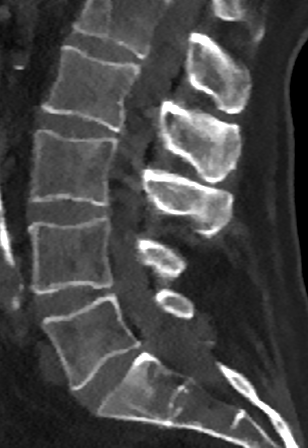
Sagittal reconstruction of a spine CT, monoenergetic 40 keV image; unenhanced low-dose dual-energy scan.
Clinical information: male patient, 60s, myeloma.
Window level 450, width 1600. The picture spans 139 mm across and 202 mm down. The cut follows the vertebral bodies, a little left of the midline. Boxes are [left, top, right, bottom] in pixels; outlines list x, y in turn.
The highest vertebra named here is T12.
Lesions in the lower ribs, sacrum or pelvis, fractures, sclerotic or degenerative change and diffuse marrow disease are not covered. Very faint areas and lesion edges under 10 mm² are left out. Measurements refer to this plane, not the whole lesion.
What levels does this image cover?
The image shows T12 to L5.
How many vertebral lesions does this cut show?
One osteolytic lesion.
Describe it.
- Osteolytic lesion, partly visible, outline [111, 0, 162, 0, 166, 10, 153, 27, 151, 39, 140, 42, 137, 37, 128, 33, 122, 36, 117, 34, 111, 36, 113, 7].